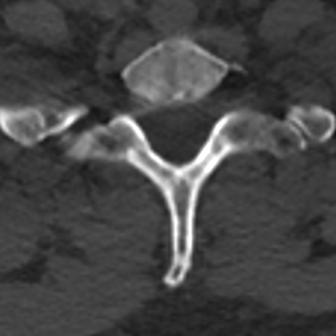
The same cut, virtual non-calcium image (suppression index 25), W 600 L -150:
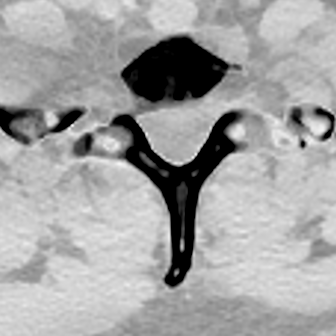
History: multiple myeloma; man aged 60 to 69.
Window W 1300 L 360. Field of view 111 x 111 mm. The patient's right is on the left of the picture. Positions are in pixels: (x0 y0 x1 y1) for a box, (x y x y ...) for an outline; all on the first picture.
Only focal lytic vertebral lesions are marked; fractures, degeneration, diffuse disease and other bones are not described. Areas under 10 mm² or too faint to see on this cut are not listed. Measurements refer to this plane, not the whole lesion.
First image: transverse CT image centered on the spine, conventional reconstruction; low-dose technique without contrast.
Region: cervical and thoracic spine.
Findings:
No focal lytic lesion is marked on this image.